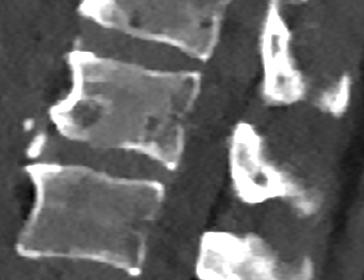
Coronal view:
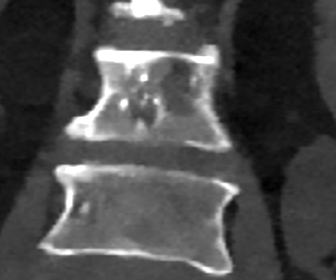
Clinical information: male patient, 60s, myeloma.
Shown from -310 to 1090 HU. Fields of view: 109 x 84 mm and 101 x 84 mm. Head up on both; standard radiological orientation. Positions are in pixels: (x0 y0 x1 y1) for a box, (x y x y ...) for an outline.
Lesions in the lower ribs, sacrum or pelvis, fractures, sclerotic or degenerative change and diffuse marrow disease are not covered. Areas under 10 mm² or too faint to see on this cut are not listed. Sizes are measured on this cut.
Sagittal and coronal CT close-ups of one vertebra, 40 keV virtual monoenergetic image; non-contrast, dual-layer spectral CT.
Region: thoracic and lumbar spine.
Centered on L1. Neighbors in view: T12 and L2.
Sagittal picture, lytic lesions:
Lytic lesion, 8 by 7 mm, outline (78 102 91 108 101 107 101 116 91 125 81 125 75 117).
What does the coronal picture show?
- Lytic lesion, 8 by 5 mm, outline (132 104 152 107 153 122 149 124 142 118 130 117).
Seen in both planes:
The lesion at (75 102 101 125) (sagittal) is the one at (130 104 153 124) (coronal): 8 mm front to back, 7 mm side to side, 7 mm tall.